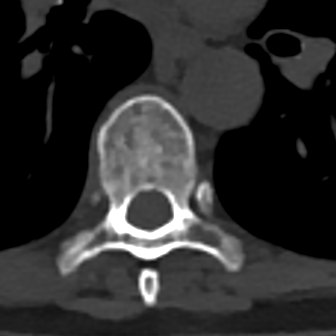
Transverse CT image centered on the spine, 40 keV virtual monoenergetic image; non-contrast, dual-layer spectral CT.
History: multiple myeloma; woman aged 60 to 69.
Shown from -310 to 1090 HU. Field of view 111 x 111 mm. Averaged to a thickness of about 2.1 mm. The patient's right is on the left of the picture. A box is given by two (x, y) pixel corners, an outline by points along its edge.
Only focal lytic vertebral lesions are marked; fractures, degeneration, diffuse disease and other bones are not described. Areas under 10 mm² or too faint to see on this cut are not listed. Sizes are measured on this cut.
The slice lies in the thoracic spine.
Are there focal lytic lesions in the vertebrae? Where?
- Lytic lesion, 6 x 3 mm, at (124, 130)-(132, 146).
- Lytic lesion, 4 x 3 mm, at (131, 103)-(141, 114).
- Lytic lesion, 8 x 4 mm, at (162, 110)-(179, 131).